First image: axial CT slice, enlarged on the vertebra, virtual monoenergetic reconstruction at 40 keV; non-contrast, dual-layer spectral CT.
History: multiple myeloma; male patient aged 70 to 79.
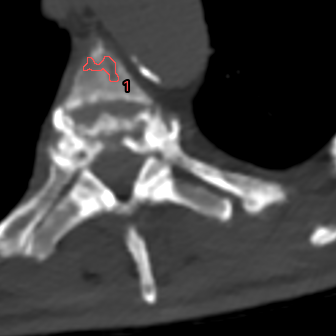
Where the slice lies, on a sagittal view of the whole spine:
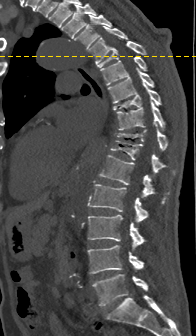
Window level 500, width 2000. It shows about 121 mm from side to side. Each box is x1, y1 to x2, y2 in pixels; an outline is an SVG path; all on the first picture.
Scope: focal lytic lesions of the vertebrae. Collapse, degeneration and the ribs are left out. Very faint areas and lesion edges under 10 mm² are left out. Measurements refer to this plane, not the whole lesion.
The slice cuts parts of T5, T6 and T7.
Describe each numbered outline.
1. 13 x 8 mm focal osteolytic lesion, outline M105 57L114 63L116 80H111L110 74L103 67L100 69L89 67L84 69L88 63V58L94 64L99 65Z.